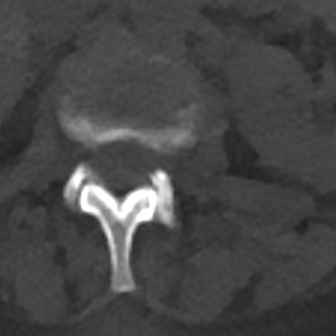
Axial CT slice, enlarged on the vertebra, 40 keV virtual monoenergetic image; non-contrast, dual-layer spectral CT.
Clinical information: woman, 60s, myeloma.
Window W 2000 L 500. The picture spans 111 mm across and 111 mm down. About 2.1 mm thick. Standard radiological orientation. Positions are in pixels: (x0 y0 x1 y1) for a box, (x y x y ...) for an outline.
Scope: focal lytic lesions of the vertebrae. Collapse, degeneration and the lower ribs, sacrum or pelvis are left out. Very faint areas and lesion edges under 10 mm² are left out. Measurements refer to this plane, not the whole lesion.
Region: lumbar spine.
Recorded lesions:
No focal lytic lesion is marked on this image.